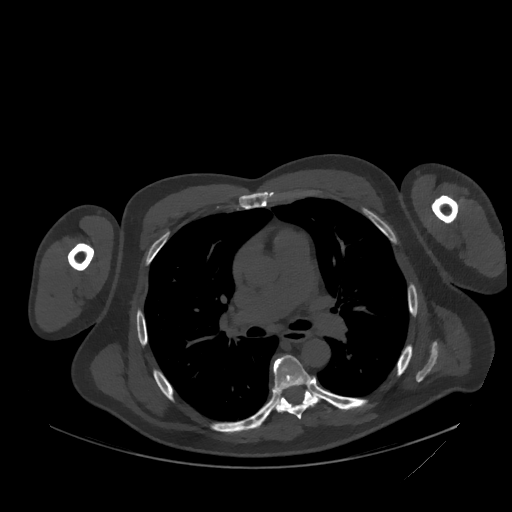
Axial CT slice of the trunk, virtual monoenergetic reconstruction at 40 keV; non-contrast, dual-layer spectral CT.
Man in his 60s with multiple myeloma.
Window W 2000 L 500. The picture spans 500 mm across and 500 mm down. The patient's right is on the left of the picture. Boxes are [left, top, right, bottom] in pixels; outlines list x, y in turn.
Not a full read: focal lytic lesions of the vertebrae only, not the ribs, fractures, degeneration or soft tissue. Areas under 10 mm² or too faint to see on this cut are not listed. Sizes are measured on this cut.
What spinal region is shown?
Thoracic spine.
Levels in the slice: T6 and T7.
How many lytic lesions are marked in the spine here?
No lytic lesion is recorded on this cut.